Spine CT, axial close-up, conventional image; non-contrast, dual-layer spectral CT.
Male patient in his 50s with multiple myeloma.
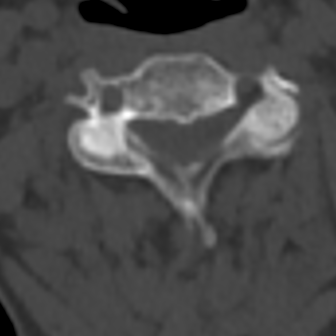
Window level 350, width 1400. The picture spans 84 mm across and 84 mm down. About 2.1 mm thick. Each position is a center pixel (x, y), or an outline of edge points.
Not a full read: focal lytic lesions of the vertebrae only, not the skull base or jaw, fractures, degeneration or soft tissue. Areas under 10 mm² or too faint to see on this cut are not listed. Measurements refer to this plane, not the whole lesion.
Region: cervical spine.
Recorded lesions:
No lytic lesion was outlined on this cut.